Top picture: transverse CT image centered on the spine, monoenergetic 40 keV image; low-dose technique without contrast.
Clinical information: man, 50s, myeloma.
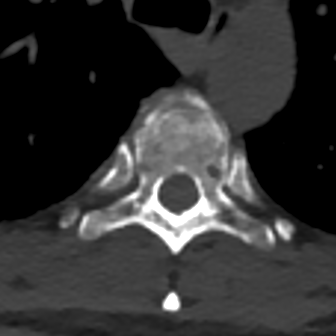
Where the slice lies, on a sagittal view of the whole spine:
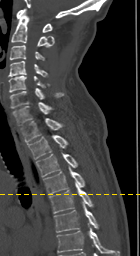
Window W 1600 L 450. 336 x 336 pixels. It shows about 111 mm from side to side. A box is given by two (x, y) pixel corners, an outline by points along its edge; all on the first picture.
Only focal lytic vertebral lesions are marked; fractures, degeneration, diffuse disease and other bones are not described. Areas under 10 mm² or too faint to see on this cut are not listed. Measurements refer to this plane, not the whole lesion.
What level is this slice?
Level: T5.
T5 lies at (80, 112)-(274, 251).
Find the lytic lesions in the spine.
5 x 3 mm lytic lesion, at (207, 166)-(218, 177).